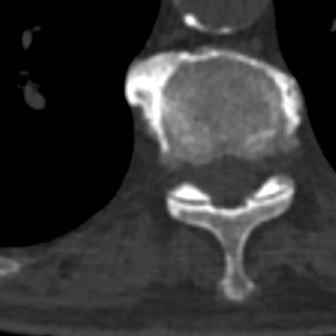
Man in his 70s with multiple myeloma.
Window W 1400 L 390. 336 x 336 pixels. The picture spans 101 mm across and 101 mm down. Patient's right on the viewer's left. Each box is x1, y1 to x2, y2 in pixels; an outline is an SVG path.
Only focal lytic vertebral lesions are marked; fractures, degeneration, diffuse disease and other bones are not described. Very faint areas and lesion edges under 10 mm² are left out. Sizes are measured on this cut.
Axial CT slice, enlarged on the vertebra, standard (polyenergetic) image; low-dose technique without contrast.
Thoracic spine.
The vertebra's cross-section is at x1=125 y1=50 x2=299 y2=298.
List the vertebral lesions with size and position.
No focal lytic lesion is marked on this image.